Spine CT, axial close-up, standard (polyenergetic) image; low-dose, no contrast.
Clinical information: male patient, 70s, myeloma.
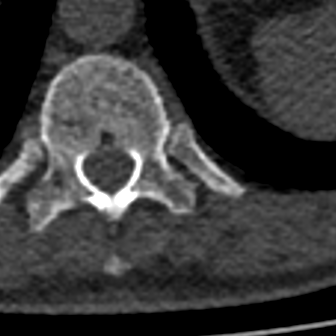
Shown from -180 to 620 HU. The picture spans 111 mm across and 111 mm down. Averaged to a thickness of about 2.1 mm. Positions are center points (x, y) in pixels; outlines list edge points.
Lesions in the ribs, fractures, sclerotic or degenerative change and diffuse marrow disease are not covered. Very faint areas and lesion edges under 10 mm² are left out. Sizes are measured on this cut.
Region: thoracic spine.
The slice passes through T11.
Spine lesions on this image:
No focal lytic lesion is marked on this image.